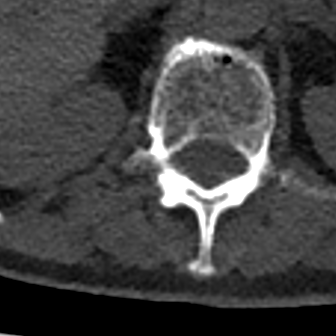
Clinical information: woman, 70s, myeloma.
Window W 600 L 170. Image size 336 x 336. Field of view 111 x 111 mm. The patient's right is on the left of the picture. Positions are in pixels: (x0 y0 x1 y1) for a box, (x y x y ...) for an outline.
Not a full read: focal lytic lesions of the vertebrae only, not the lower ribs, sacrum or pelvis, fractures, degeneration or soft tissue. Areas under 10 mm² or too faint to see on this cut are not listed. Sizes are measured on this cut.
Axial CT slice, enlarged on the vertebra, virtual monoenergetic reconstruction at 80 keV; low-dose technique without contrast.
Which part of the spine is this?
Thoracic spine.
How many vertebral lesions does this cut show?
Two focal lytic lesions.
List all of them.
- 8 by 6 mm focal lytic lesion, at (175 72 197 91).
- 8 by 6 mm focal lytic lesion, at (178 98 201 117).